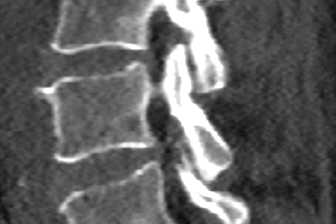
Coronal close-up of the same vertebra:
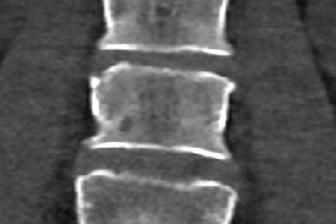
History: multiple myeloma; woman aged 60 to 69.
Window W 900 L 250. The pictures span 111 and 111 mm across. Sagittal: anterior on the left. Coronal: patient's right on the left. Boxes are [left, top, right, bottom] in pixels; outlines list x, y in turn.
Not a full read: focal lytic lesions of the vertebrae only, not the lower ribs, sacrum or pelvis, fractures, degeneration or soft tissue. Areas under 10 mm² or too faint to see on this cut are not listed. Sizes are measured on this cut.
Spine CT, one level in sagittal and coronal reformats, conventional image; unenhanced low-dose dual-energy scan.
Region: lumbar spine.
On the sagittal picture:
[{"label": "focal lytic lesion", "size": "5 x 4 mm", "location": "[126, 117, 139, 131]"}]
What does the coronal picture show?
[{"label": "focal lytic lesion", "size": "5 x 4 mm", "location": "[122, 117, 134, 132]"}]
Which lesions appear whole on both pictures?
Sagittal [126, 117, 139, 131] matches coronal [122, 117, 134, 132]; AP 4 mm, transverse 4 mm, craniocaudal 5 mm.